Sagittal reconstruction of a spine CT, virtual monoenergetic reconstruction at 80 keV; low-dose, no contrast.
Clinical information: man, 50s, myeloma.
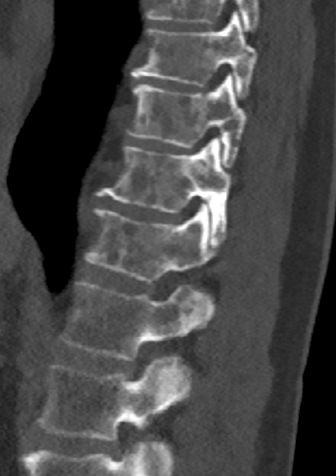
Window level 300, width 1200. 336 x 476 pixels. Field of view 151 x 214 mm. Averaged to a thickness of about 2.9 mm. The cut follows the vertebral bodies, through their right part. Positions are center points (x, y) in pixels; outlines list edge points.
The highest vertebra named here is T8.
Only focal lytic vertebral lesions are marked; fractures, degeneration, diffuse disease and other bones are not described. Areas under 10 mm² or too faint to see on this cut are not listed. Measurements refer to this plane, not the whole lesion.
Levels shown: T8 to L3.
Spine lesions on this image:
Focal osteolytic lesion, partly shown, in 2 parts, center (187, 9) and center (162, 4). Focal osteolytic lesion, 6 by 3 mm, at center (172, 71). 7 by 2 mm focal osteolytic lesion, at center (195, 77). Focal osteolytic lesion, 15 by 6 mm, at center (162, 119). Focal osteolytic lesion, 6 by 5 mm, at center (184, 101). Focal osteolytic lesion, 5 by 4 mm, at center (190, 120). 12 by 8 mm focal osteolytic lesion, at center (139, 176). Focal osteolytic lesion, 5 by 4 mm, at center (151, 199). Focal osteolytic lesion, 9 by 5 mm, at center (182, 187). Focal osteolytic lesion, 14 by 12 mm, in 2 parts (size of the first), outline (130, 238) (139, 242) (143, 247) (141, 249) (142, 253) (149, 253) (151, 255) (151, 257) (141, 265) (142, 267) (126, 266) (124, 263) (129, 257) (137, 256) (139, 254) (136, 248) (131, 250) (127, 249) (127, 246) (131, 244) and center (111, 253). Focal osteolytic lesion, 7 by 5 mm, at center (129, 229). 11 by 8 mm focal osteolytic lesion, at center (166, 314). 22 by 8 mm focal osteolytic lesion, at center (81, 398).
In all, 13 focal osteolytic lesions on this image.